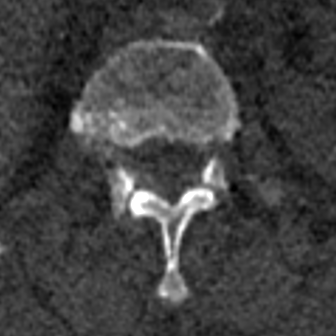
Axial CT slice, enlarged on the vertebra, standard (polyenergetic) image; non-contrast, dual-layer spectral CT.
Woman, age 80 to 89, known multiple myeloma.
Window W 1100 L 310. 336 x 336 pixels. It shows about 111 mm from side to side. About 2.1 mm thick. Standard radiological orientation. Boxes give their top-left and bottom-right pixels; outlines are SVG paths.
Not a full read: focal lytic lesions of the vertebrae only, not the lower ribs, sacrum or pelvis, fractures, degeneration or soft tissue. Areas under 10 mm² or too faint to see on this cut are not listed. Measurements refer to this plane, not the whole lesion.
Region: lumbar spine.
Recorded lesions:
No focal lytic lesion is marked on this image.